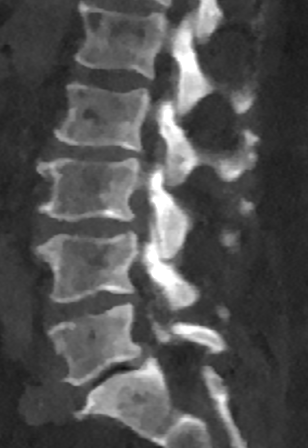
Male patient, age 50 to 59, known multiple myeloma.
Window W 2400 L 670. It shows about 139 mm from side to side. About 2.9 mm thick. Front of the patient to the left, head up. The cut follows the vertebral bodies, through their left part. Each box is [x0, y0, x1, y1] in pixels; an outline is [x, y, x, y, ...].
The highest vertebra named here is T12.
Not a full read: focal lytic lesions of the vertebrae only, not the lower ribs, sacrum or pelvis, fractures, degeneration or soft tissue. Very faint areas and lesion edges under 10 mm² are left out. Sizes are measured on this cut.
Sagittal reconstruction of a spine CT, 40 keV virtual monoenergetic image; low-dose technique without contrast.
The image shows T12 to L5.
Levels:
T12: [156, 0, 222, 41]; L1: [76, 2, 252, 112]; L2: [54, 83, 257, 183]; L3: [37, 158, 250, 258]; L4: [34, 227, 226, 313]; L5: [48, 305, 224, 383]
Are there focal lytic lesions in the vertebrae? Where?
| Finding | Size | Location |
|---|---|---|
| focal lytic lesion | 0.8 x 0.6 cm | [87, 13, 101, 28] |
| focal lytic lesion | 1.0 x 0.5 cm | seen as 2 separate areas, of which the first was measured, [110, 21, 129, 36] and [134, 29, 144, 37] |
| focal lytic lesion | 0.8 x 0.6 cm | [82, 108, 99, 122] |
| focal lytic lesion | 0.9 x 0.5 cm | [89, 257, 107, 267] |